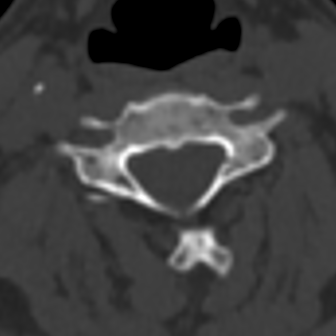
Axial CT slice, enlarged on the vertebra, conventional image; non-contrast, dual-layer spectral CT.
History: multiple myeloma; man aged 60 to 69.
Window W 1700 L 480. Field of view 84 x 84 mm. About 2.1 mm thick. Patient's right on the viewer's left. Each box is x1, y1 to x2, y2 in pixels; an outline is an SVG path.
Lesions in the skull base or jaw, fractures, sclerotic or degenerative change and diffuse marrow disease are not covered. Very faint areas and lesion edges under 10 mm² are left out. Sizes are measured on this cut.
Cervical spine.
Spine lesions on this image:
No lytic lesion is recorded on this cut.